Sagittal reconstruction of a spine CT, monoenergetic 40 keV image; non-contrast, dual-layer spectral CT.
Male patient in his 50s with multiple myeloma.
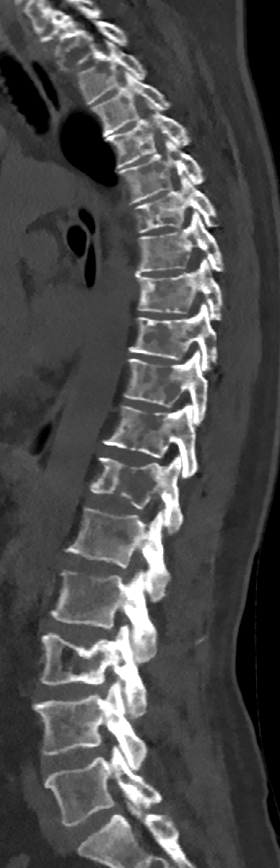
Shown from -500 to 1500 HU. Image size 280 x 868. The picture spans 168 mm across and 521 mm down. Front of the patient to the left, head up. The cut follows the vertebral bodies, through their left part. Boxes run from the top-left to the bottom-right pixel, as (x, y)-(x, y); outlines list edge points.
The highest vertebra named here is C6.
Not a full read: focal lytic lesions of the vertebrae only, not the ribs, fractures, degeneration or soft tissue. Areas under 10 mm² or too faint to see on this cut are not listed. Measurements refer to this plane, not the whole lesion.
Levels shown: C6 to L5.
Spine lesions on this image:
- Lytic lesion, 32 x 17 mm, seen as 6 separate areas, of which the first was measured, outline (77, 46) (87, 46) (89, 49) (74, 64) (77, 71) (74, 73) (74, 75) (77, 79) (79, 88) (82, 91) (82, 95) (84, 97) (83, 99) (79, 98) (78, 90) (68, 78) (68, 76) (60, 71) (67, 72) (69, 70) (64, 65) (67, 59) (65, 53) (69, 53) (71, 49), outline (65, 40) (73, 40) (64, 48) (62, 48) (59, 44) (56, 44) (54, 50) (52, 51) (53, 58) (55, 59) (54, 62) (58, 66) (57, 70) (51, 62) (50, 58) (42, 50) (41, 44) (47, 41) (58, 41) (62, 44), (31, 5)-(51, 35), (96, 62)-(111, 77), (81, 58)-(94, 69) and (72, 16)-(90, 31).
- Lytic lesion, 5 x 3 mm, at (121, 97)-(128, 103).
- Lytic lesion, 11 x 7 mm, at (124, 140)-(138, 153).
- Lytic lesion, 7 x 5 mm, seen as 2 separate areas, of which the first was measured, (154, 164)-(164, 172) and (140, 165)-(150, 173).
- Lytic lesion, 10 x 3 mm, seen as 2 separate areas, of which the first was measured, (161, 218)-(176, 222) and (151, 207)-(157, 212).
- Lytic lesion, 8 x 3 mm, at (179, 253)-(186, 265).
- Lytic lesion, 18 x 14 mm, at (143, 323)-(171, 346).
- Lytic lesion, 7 x 4 mm, at (207, 337)-(213, 347).
- Lytic lesion, 24 x 19 mm, outline (162, 366) (169, 366) (172, 369) (172, 371) (168, 375) (168, 378) (171, 381) (181, 382) (179, 386) (180, 390) (178, 393) (172, 400) (169, 400) (166, 403) (166, 394) (164, 392) (163, 385) (160, 385) (156, 391) (149, 392) (148, 397) (145, 397) (143, 395) (145, 391) (148, 391) (153, 385) (156, 384) (158, 378) (156, 369) (161, 368).
- Lytic lesion, 7 x 5 mm, at (143, 372)-(151, 382).
- Lytic lesion, 6 x 3 mm, at (124, 440)-(132, 446).
- Lytic lesion, 16 x 12 mm, at (140, 413)-(162, 432).
- Lytic lesion, 6 x 5 mm, at (104, 478)-(111, 488).
- Lytic lesion, 24 x 20 mm, outline (125, 468) (129, 468) (127, 472) (128, 474) (134, 474) (137, 470) (145, 471) (154, 483) (151, 487) (152, 490) (147, 491) (137, 502) (135, 502) (127, 492) (115, 491) (120, 482) (120, 471).
- Lytic lesion, 11 x 6 mm, at (115, 530)-(129, 544).
- Lytic lesion, 26 x 16 mm, outline (65, 645) (71, 648) (81, 658) (86, 660) (89, 660) (100, 653) (102, 658) (98, 662) (97, 669) (82, 671) (78, 674) (70, 671) (62, 671) (60, 657) (62, 654) (62, 649) (65, 647).